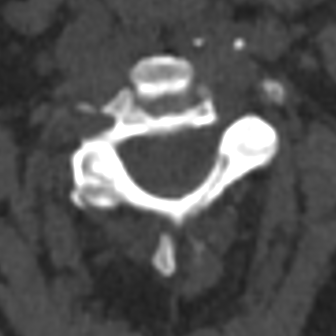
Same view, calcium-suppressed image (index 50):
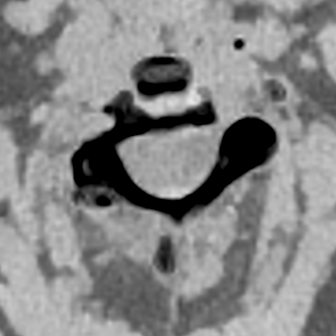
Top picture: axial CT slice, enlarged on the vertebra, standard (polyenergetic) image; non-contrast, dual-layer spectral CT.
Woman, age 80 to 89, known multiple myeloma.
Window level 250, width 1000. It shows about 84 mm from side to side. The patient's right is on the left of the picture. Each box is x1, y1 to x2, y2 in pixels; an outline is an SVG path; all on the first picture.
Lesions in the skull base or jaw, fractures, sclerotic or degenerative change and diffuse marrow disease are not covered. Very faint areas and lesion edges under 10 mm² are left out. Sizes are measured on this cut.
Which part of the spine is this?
The slice lies in the cervical spine.
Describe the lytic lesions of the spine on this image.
No focal lytic lesion is marked on this image.